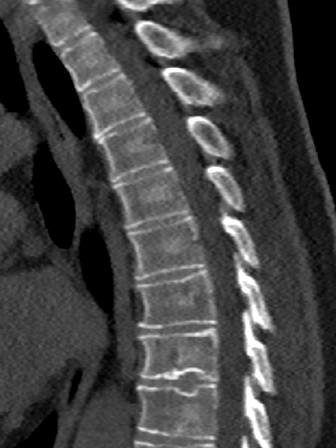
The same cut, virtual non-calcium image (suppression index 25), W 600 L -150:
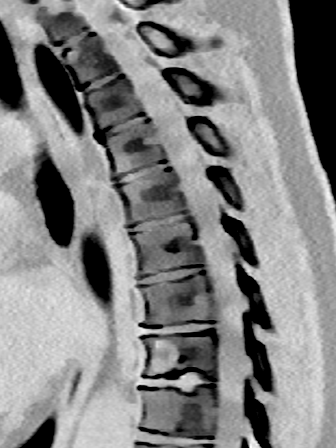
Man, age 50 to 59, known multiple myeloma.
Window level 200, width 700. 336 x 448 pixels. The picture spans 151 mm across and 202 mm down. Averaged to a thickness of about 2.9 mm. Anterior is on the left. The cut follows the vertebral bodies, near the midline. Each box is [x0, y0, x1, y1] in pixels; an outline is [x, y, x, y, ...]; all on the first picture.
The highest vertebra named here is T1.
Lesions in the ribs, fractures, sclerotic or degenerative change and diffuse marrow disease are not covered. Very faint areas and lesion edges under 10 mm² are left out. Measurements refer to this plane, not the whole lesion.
First image: sagittal reconstruction of a spine CT, virtual monoenergetic reconstruction at 80 keV; low-dose technique without contrast.
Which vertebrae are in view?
Vertebrae in view: T1 to T10.
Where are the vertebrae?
T1: [37, 0, 172, 45]; T2: [60, 20, 219, 90]; T3: [82, 67, 220, 137]; T4: [100, 116, 231, 181]; T5: [115, 166, 244, 228]; T6: [128, 217, 257, 279]; T7: [137, 257, 272, 329]; T8: [140, 313, 272, 393]; T9: [137, 379, 270, 447]; T10: [134, 437, 248, 447]
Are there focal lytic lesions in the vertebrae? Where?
Osteolytic lesion, partly visible, at [43, 0, 62, 12].
Osteolytic lesion, 7 x 3 mm, at [206, 136, 218, 146].
Osteolytic lesion, 5 x 3 mm, at [172, 187, 179, 197].
Osteolytic lesion, 7 x 5 mm, at [194, 295, 207, 307].
Osteolytic lesion, 14 x 6 mm, at [152, 352, 177, 372].